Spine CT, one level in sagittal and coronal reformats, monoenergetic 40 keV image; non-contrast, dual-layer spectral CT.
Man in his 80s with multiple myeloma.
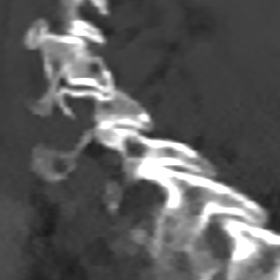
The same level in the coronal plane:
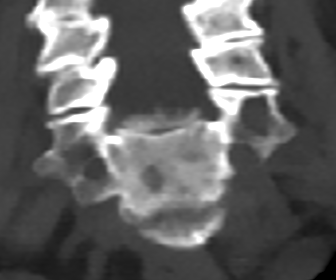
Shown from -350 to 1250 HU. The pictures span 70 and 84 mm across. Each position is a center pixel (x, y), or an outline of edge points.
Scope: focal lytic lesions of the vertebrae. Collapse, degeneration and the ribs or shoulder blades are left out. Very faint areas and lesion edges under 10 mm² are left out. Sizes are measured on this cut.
Cervical and thoracic spine.
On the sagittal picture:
Lytic lesion, 7 x 5 mm, at center (81, 108).
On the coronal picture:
Lytic lesion, 6 x 4 mm, at center (155, 177).
Lytic lesion, 6 x 5 mm, at center (255, 108).
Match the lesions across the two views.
The lesion at center (81, 108) (sagittal) is the one at center (255, 108) (coronal).